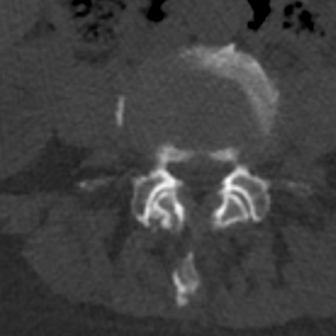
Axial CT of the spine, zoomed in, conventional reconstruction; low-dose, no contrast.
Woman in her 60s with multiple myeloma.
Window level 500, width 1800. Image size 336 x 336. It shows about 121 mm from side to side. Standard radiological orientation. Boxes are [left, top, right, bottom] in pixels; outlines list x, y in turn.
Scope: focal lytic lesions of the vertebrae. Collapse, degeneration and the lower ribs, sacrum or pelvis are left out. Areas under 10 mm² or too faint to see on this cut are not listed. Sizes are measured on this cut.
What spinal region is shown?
Region: lumbar spine.
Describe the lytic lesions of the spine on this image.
No lytic lesion is recorded on this cut.